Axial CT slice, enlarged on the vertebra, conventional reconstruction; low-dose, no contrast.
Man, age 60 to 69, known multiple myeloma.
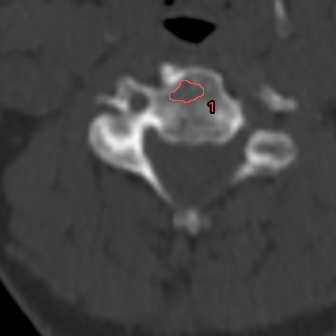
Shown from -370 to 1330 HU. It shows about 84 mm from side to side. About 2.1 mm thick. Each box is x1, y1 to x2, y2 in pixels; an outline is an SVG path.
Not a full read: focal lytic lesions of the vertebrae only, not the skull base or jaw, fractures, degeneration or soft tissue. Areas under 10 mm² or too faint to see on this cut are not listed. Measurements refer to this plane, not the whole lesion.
Region: cervical spine.
Vertebra: x1=89 y1=65 x2=294 y2=232.
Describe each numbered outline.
1. Lytic lesion, 8 x 5 mm, at x1=170 y1=81 x2=202 y2=101.